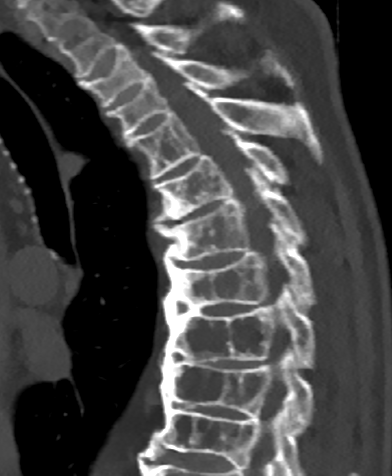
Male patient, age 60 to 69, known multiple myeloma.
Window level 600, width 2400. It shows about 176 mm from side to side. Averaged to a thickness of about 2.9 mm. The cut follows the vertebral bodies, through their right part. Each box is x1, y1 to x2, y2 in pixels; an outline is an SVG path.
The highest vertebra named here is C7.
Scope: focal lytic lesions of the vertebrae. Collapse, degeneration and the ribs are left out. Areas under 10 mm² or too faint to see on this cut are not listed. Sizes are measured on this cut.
Sagittal reconstruction of a spine CT, 40 keV virtual monoenergetic image; non-contrast, dual-layer spectral CT.
Levels shown: C7 to T11.
Spine lesions on this image:
[{"label": "lytic lesion", "size": "0.5 x 0.3 cm", "location": "x1=57 y1=5 x2=67 y2=12"},
{"label": "lytic lesion", "size": "0.9 x 0.4 cm", "location": "x1=66 y1=35 x2=82 y2=48"},
{"label": "lytic lesion", "size": "0.5 x 0.4 cm", "location": "x1=126 y1=113 x2=134 y2=122"},
{"label": "lytic lesion", "size": "0.5 x 0.3 cm", "location": "x1=144 y1=93 x2=153 y2=102"},
{"label": "lytic lesion", "size": "1.4 x 0.7 cm", "location": "x1=161 y1=128 x2=176 y2=159"},
{"label": "lytic lesion", "size": "1.0 x 0.7 cm", "location": "x1=187 y1=175 x2=202 y2=196"},
{"label": "lytic lesion", "size": "1.0 x 0.5 cm", "location": "x1=213 y1=217 x2=223 y2=238"},
{"label": "lytic lesion", "size": "2.9 x 1.2 cm", "location": "x1=193 y1=268 x2=253 y2=297"},
{"label": "lytic lesion", "size": "3.4 x 1.7 cm", "location": "outline M248 317H256L260 323L259 330L263 337L258 344L261 351L257 354L248 349L240 351L231 340L225 342L227 355L209 350L193 351L187 340V333L197 326L198 320H205L210 326L216 321H223L227 334L231 336L233 321Z"},
{"label": "lytic lesion", "size": "2.2 x 1.5 cm", "location": "in 3 parts (size of the first), outline M186 366L200 368L207 373L217 372L223 375L221 391L215 400L196 401L179 396L182 390L178 382Z, outline M246 375L262 377L264 382L248 401L237 402L235 398H240L246 393L244 386V377Z and x1=230 y1=376 x2=236 y2=390"},
{"label": "lytic lesion", "size": "1.8 x 1.2 cm", "location": "in 4 parts (size of the first), x1=198 y1=418 x2=229 y2=449, x1=176 y1=416 x2=191 y2=446, x1=240 y1=427 x2=251 y2=442 and x1=229 y1=428 x2=238 y2=436"},
{"label": "lytic lesion", "size": "partly shown", "location": "x1=168 y1=472 x2=184 y2=475"}]